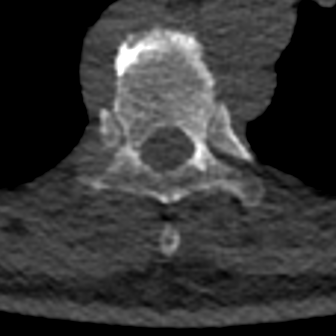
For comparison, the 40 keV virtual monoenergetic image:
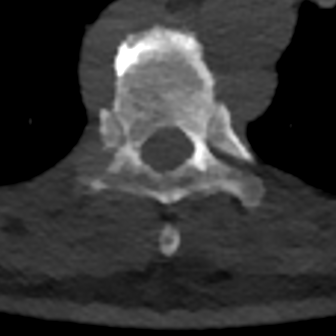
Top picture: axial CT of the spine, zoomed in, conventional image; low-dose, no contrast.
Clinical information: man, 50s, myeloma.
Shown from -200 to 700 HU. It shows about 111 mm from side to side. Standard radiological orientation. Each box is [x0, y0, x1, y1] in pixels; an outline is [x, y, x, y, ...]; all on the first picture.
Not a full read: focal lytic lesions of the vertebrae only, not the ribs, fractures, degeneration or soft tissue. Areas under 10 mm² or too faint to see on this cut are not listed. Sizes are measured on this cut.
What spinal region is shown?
The slice lies in the thoracic spine.
Levels in the slice: T5 and T6.
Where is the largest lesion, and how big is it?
No lytic lesion was outlined on this cut.